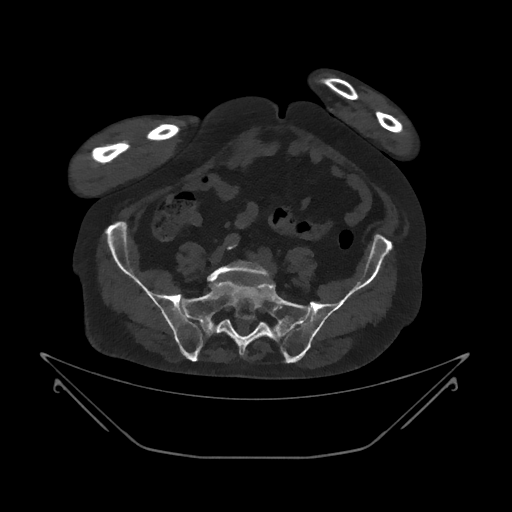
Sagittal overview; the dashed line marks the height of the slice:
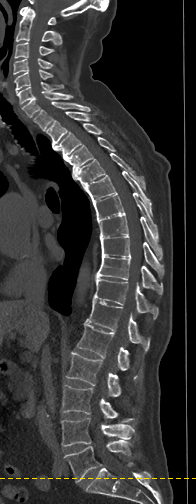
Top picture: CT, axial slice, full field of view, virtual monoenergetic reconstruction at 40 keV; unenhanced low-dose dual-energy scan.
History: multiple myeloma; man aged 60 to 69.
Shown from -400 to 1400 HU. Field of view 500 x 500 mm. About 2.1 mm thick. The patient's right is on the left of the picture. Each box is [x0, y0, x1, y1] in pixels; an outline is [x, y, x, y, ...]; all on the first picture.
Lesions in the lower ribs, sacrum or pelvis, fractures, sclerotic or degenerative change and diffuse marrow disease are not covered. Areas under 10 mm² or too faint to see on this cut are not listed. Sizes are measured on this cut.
The slice passes through L5.
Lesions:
No focal lytic lesion is marked on this image.